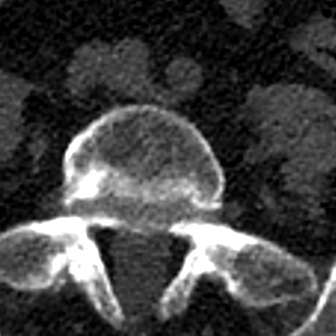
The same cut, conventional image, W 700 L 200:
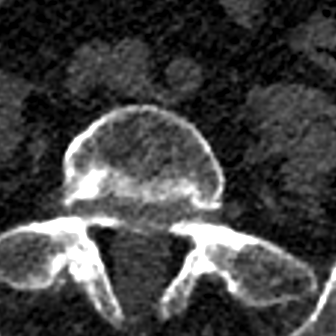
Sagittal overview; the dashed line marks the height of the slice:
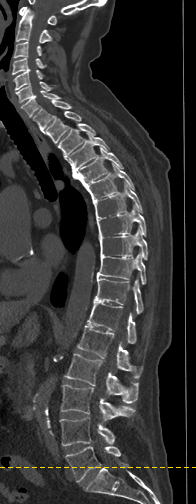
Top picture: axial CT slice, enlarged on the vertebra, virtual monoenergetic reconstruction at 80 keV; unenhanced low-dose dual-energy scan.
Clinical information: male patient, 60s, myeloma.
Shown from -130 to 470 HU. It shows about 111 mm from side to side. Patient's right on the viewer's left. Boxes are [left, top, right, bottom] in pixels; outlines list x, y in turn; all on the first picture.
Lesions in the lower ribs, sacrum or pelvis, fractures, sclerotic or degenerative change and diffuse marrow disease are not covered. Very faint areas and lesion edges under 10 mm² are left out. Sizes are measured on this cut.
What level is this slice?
This is L5.
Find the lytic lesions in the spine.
No focal lytic lesion is marked on this image.